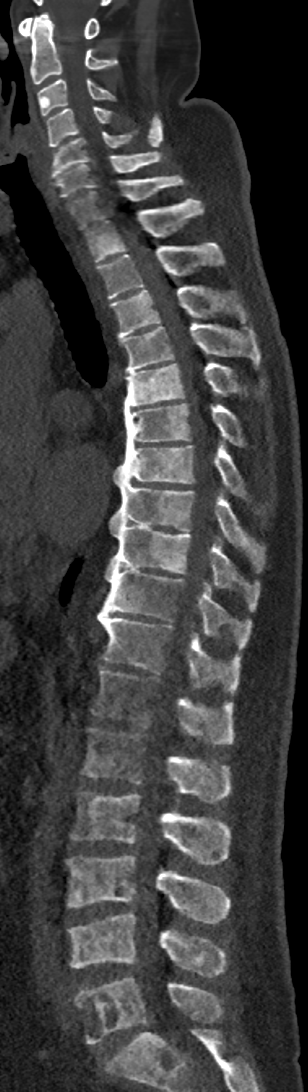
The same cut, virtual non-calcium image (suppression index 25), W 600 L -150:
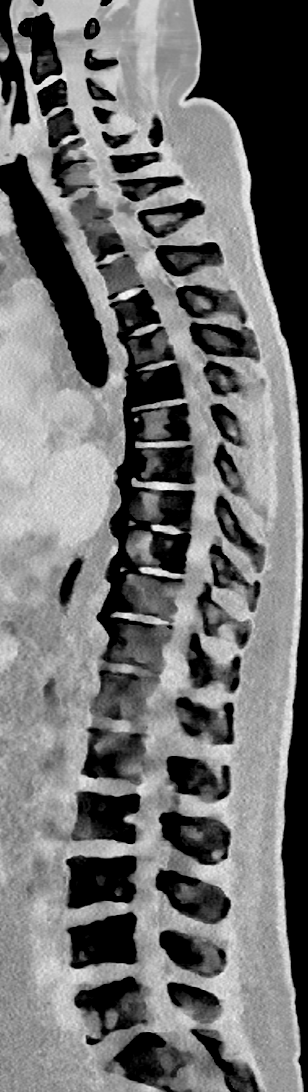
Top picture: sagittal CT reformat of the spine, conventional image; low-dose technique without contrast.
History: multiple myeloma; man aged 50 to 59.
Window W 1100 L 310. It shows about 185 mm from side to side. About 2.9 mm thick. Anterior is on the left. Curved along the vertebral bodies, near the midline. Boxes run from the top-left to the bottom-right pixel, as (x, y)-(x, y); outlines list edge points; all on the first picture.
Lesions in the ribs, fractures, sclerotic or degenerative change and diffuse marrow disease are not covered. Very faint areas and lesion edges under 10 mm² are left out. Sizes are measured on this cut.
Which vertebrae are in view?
Vertebrae in view: C1 to L5.
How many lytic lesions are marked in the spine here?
Nine focal lytic lesions.
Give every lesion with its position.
0.7 x 0.5 cm focal lytic lesion, at (67, 150)-(78, 158).
0.6 x 0.4 cm focal lytic lesion, at (125, 318)-(132, 326).
1.2 x 0.7 cm focal lytic lesion, at (137, 535)-(151, 550); attenuation near 130 HU.
0.5 x 0.3 cm focal lytic lesion, at (128, 575)-(134, 580).
0.6 x 0.4 cm focal lytic lesion, at (122, 711)-(128, 718).
0.7 x 0.5 cm focal lytic lesion, at (94, 742)-(101, 752).
0.5 x 0.3 cm focal lytic lesion, at (213, 852)-(218, 857).
0.6 x 0.5 cm focal lytic lesion, at (115, 888)-(122, 896).
1.6 x 1.0 cm focal lytic lesion, in 2 parts (size of the first), (83, 1012)-(100, 1037) and (105, 1009)-(117, 1028); attenuation near 50 HU.